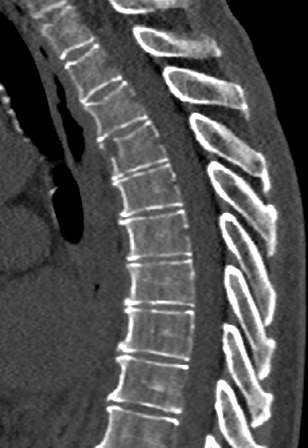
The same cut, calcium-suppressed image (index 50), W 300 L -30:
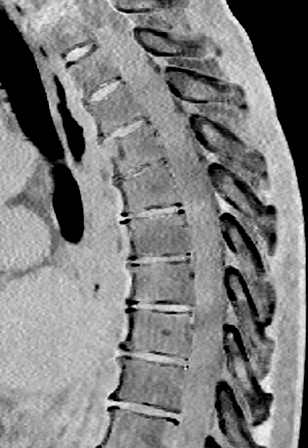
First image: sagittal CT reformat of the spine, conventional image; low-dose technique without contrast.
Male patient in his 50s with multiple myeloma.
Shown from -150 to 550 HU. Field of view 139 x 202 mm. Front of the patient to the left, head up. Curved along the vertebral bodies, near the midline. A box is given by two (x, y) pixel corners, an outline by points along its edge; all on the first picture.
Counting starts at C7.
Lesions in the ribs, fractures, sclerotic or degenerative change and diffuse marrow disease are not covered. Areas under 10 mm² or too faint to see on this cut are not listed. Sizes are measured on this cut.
Levels shown: C7 to T10.
Recorded lesions:
[{"label": "focal lytic lesion", "size": "10 x 5 mm", "location": "(104, 137)-(118, 157)"},
{"label": "focal lytic lesion", "size": "4 x 4 mm", "location": "(161, 436)-(170, 444)"}]